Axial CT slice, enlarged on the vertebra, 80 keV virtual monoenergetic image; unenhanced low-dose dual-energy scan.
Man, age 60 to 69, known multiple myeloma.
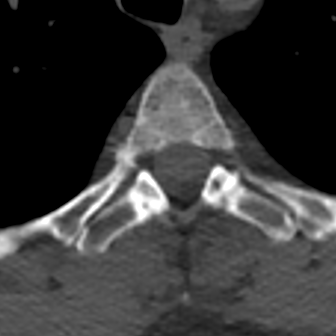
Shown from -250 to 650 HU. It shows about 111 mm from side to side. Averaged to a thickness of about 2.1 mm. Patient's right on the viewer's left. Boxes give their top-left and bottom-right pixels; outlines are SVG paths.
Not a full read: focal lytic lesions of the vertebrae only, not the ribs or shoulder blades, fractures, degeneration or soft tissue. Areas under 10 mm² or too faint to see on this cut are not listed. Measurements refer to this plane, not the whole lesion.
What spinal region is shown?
Thoracic spine.
Levels in the slice: T3 and T4.
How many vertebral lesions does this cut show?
No lytic lesion is recorded on this cut.